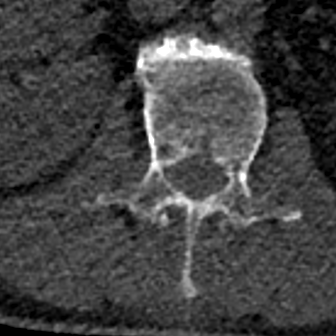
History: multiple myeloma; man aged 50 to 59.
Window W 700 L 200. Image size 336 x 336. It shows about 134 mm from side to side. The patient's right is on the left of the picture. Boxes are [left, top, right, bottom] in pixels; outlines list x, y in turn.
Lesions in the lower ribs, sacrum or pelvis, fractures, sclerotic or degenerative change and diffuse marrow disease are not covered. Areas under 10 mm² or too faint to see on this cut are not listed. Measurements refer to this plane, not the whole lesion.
Axial CT of the spine, zoomed in, conventional image; unenhanced low-dose dual-energy scan.
Lumbar spine.
Findings:
No lytic lesion is recorded on this cut.